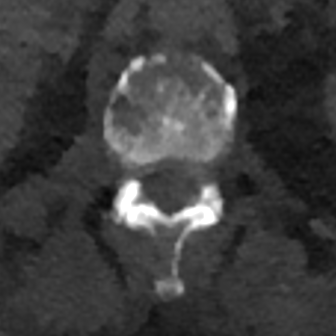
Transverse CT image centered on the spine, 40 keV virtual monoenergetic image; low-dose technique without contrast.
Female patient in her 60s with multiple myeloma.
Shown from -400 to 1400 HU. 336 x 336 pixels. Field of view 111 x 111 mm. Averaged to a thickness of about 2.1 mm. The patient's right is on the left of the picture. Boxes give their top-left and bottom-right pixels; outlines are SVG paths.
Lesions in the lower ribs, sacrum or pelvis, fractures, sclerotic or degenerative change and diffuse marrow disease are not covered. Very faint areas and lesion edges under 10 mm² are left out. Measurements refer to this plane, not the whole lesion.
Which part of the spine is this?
Region: thoracic and lumbar spine.
The vertebra's cross-section is at x1=104 y1=53 x2=236 y2=221.
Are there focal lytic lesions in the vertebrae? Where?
Focal lytic lesion, 24 x 11 mm, seen as 2 separate areas, of which the first was measured, outline M170 59L181 62L191 71L197 72L203 81L197 93H193L179 76H158L144 93H140L131 84V77L145 66L152 68L155 65H164Z and x1=113 y1=95 x2=144 y2=134.